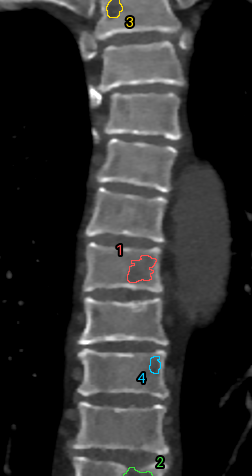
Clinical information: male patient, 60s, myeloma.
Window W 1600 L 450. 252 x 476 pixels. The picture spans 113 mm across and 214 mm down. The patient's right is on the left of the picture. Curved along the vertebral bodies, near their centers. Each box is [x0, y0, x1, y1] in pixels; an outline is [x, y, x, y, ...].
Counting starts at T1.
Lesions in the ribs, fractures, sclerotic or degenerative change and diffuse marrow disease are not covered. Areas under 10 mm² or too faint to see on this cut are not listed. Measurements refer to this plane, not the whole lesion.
Spine CT, coronal reformat, monoenergetic 40 keV image; non-contrast, dual-layer spectral CT.
The image shows T1 to T10.
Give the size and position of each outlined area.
1. 15 mm focal lytic lesion, outline [142, 256, 147, 256, 155, 260, 153, 264, 148, 267, 148, 269, 152, 271, 149, 273, 150, 278, 141, 278, 130, 281, 128, 279, 130, 267, 135, 265, 132, 261, 139, 261, 142, 259].
2. Partly shown focal lytic lesion, at [124, 468, 151, 475].
3. Focal lytic lesion, partly shown, at [107, 0, 121, 16].
4. 7 mm focal lytic lesion, at [150, 357, 159, 372].